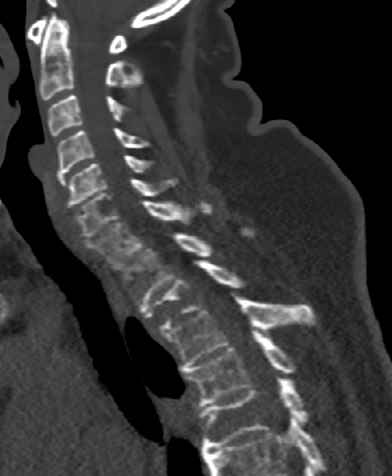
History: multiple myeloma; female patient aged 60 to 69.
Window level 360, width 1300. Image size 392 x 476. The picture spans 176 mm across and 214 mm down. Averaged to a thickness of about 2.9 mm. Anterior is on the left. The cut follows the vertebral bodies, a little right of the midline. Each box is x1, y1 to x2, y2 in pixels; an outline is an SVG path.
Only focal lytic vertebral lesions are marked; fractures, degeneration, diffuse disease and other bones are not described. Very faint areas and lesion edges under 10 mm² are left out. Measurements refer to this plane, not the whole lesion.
Sagittal CT reformat of the spine, conventional reconstruction; non-contrast, dual-layer spectral CT.
Vertebrae in view: C1 to T6.
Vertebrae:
C1: x1=28 y1=19 x2=127 y2=53
C2: x1=39 y1=15 x2=142 y2=99
C3: x1=48 y1=96 x2=126 y2=135
C4: x1=58 y1=128 x2=148 y2=179
C5: x1=61 y1=156 x2=146 y2=206
C6: x1=76 y1=179 x2=177 y2=236
C7: x1=87 y1=200 x2=211 y2=269
T1: x1=123 y1=230 x2=251 y2=310
T2: x1=144 y1=260 x2=243 y2=330
T3: x1=165 y1=297 x2=316 y2=370
T4: x1=186 y1=331 x2=294 y2=406
T5: x1=202 y1=378 x2=307 y2=446
T6: x1=202 y1=416 x2=325 y2=475
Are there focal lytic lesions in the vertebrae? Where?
0.8 x 0.5 cm osteolytic lesion, at x1=45 y1=56 x2=56 y2=72. Osteolytic lesion, 0.8 x 0.6 cm, at x1=98 y1=199 x2=112 y2=215. 1.5 x 1.0 cm osteolytic lesion, at x1=128 y1=269 x2=156 y2=295. 2.0 x 0.9 cm osteolytic lesion, outline M178 289L188 290L194 301L180 309L173 316H167L162 320H155L154 309L164 301L178 300L180 298Z. Osteolytic lesion, 1.4 x 0.8 cm, outline M182 328H187L192 333V341L198 342L197 345L200 348L198 353L191 357H187L186 355L187 347L191 344L187 341L182 343L180 340Z. 0.6 x 0.4 cm osteolytic lesion, at x1=204 y1=382 x2=213 y2=393. 0.6 x 0.4 cm osteolytic lesion, at x1=222 y1=361 x2=235 y2=370. Osteolytic lesion, 2.9 x 1.2 cm, outline M256 399L263 401L264 404L262 410L264 420L262 423L239 426L219 440H214L208 435V429L217 421L222 411L240 408Z. Osteolytic lesion, partly visible, at x1=223 y1=465 x2=238 y2=475. 0.7 x 0.4 cm osteolytic lesion, at x1=271 y1=445 x2=279 y2=459.
Total: ten osteolytic lesions.